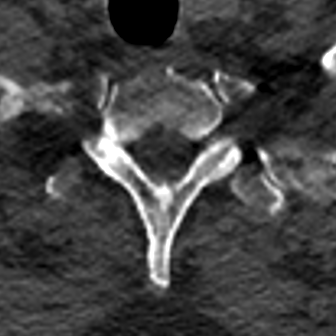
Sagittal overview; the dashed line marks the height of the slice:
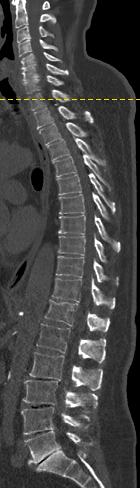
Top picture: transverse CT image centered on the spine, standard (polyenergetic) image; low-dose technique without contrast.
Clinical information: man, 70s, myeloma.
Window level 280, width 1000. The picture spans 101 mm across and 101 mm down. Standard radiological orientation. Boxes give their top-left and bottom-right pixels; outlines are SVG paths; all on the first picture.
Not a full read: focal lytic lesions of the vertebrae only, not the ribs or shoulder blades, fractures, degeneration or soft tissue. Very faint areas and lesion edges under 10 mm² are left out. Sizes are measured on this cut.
Levels in the slice: T1 and T2.
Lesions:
No focal lytic lesion is marked on this image.